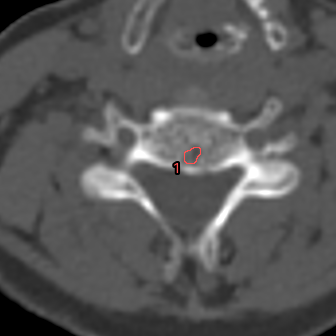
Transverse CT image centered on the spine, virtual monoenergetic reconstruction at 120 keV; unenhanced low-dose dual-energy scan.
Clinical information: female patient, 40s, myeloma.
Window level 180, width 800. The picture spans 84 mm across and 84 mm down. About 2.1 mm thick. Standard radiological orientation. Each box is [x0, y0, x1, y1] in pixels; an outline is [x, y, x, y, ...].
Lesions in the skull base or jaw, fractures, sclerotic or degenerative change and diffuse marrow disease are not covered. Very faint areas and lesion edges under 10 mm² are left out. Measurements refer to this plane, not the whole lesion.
The slice lies in the cervical spine.
The vertebra's cross-section is at [81, 101, 301, 278].
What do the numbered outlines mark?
1. 4 x 3 mm focal lytic lesion, at [185, 148, 199, 162].